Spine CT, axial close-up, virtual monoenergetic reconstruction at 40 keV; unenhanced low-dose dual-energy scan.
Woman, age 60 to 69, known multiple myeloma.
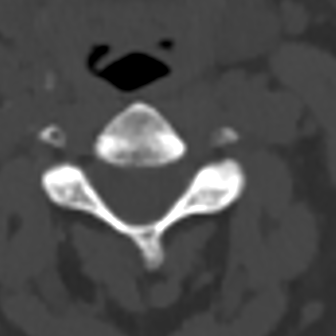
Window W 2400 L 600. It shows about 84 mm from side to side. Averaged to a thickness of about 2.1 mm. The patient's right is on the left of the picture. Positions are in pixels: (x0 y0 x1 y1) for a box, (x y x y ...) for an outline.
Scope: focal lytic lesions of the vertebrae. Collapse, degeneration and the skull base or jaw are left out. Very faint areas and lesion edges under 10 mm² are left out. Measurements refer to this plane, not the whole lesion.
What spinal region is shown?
Cervical spine.
The slice passes through C3.
Vertebra: (42 104 244 267).
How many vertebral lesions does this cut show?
No lytic lesion is recorded on this cut.